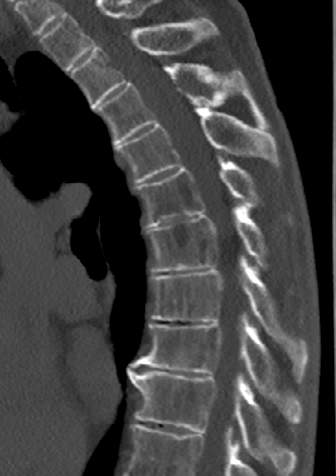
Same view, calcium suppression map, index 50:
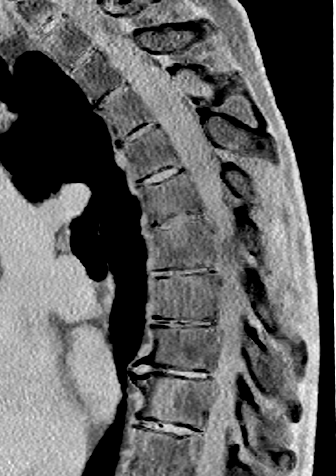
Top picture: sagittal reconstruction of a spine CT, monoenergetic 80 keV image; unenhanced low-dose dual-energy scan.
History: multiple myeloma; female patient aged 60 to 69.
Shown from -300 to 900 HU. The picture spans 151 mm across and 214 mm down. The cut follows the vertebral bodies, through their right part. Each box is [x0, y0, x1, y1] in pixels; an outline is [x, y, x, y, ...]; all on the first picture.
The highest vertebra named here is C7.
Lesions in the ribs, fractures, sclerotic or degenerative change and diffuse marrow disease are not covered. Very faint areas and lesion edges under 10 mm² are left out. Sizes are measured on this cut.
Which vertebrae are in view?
The image shows C7 to T10.
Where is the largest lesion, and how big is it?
Osteolytic lesion, 16 x 8 mm, at [178, 73, 210, 95].
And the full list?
Osteolytic lesion, 16 x 8 mm, at [178, 73, 210, 95].
Osteolytic lesion, 10 x 5 mm, at [158, 203, 178, 214].
Osteolytic lesion, 14 x 4 mm, at [180, 174, 190, 203].
Osteolytic lesion, 11 x 6 mm, at [174, 224, 188, 247].
Osteolytic lesion, 8 x 3 mm, at [199, 239, 206, 254].